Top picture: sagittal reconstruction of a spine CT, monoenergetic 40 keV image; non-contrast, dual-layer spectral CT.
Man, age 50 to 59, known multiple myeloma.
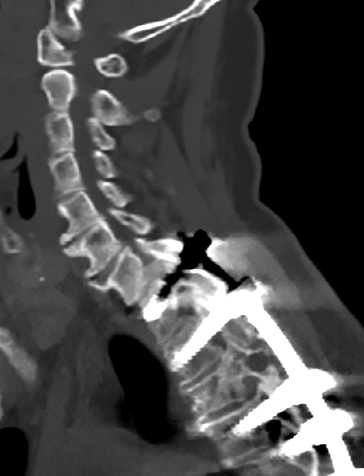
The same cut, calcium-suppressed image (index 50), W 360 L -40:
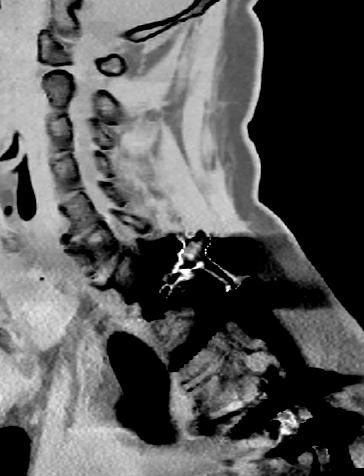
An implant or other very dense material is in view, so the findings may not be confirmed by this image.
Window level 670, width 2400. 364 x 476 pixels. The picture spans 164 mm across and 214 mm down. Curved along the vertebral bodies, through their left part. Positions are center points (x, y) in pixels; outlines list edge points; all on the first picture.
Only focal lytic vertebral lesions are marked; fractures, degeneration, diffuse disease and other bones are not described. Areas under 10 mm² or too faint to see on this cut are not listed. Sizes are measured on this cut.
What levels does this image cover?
Levels shown: C1 to T5.
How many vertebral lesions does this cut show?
Three osteolytic lesions.
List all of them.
Osteolytic lesion, 4 x 3 mm, at center (74, 213).
Osteolytic lesion, 7 x 4 mm, at center (94, 238).
Osteolytic lesion, 6 x 3 mm, at center (214, 386).